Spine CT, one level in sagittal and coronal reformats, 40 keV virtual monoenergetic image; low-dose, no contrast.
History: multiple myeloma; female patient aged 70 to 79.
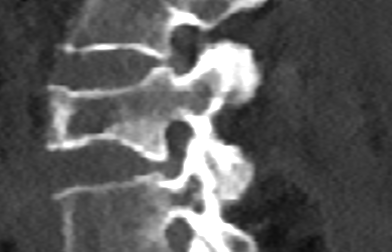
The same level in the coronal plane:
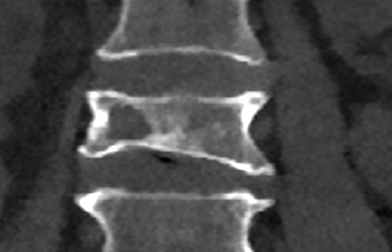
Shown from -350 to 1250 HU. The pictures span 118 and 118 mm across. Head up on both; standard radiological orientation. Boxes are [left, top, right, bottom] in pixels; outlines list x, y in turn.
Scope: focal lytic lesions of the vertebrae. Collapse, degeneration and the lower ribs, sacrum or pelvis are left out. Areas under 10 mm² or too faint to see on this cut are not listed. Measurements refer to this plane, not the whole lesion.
The pictures show the lumbar spine.
The pictures are centered on L3. Neighbors in view: L2 and L4.
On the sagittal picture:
Focal lytic lesion, 17 by 10 mm, seen as 2 separate areas, of which the first was measured, [69, 97, 115, 134] and [128, 94, 142, 108].
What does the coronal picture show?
Focal lytic lesion, 15 by 11 mm, at [102, 104, 151, 140].